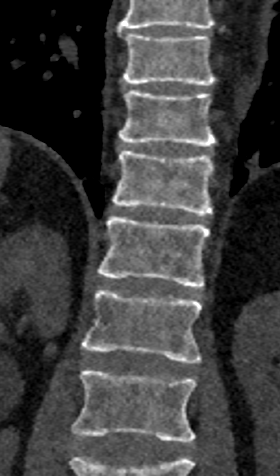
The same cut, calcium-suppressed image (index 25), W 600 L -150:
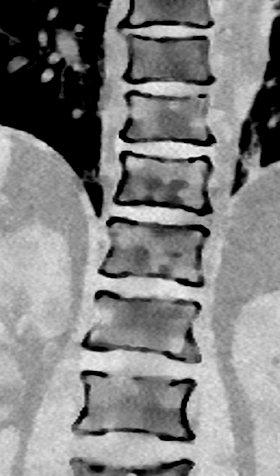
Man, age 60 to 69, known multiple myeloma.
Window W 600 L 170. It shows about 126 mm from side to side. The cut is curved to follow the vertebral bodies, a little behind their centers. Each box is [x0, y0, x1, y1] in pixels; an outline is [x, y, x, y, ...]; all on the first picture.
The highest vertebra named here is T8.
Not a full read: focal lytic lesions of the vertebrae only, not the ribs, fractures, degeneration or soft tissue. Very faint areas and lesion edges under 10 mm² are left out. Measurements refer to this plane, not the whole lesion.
First image: coronal CT reformat of the spine, 80 keV virtual monoenergetic image; low-dose, no contrast.
The image shows T8 to L3.
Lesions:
- 1.5 x 1.1 cm focal osteolytic lesion, at [132, 97, 157, 120].
- 0.5 x 0.3 cm focal osteolytic lesion, at [170, 99, 179, 108].
- 0.8 x 0.4 cm focal osteolytic lesion, at [191, 117, 207, 126].
- 0.6 x 0.5 cm focal osteolytic lesion, at [172, 266, 185, 277].
- 0.9 x 0.6 cm focal osteolytic lesion, at [100, 305, 112, 324].
- 0.8 x 0.6 cm focal osteolytic lesion, at [170, 336, 183, 352].
- 0.4 x 0.3 cm focal osteolytic lesion, at [82, 418, 90, 424].
- 1.2 x 0.9 cm focal osteolytic lesion, at [89, 389, 110, 409].